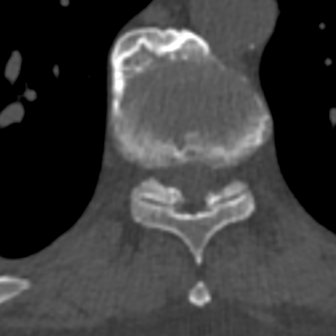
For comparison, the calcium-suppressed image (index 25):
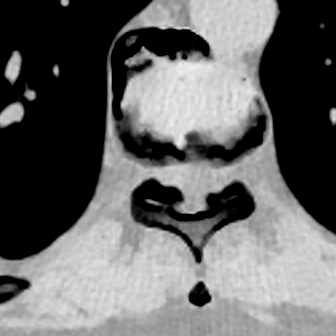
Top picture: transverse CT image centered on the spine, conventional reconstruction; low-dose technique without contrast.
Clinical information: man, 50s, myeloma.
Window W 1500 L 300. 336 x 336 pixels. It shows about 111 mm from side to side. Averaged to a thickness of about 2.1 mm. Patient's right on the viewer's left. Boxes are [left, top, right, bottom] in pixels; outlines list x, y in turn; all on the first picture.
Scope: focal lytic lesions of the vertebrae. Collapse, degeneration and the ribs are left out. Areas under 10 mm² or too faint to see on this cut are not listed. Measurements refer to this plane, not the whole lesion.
Region: thoracic spine.
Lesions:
No lytic lesion was outlined on this cut.